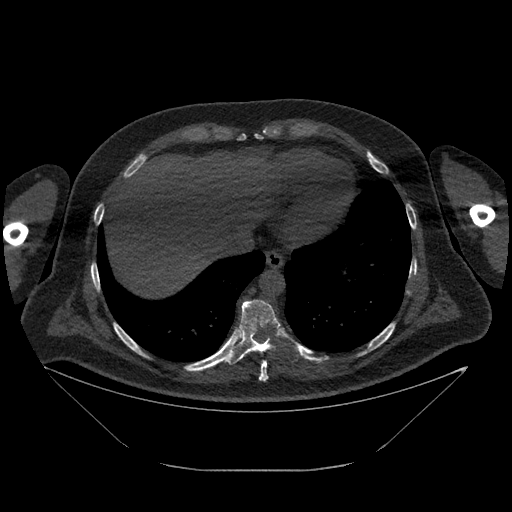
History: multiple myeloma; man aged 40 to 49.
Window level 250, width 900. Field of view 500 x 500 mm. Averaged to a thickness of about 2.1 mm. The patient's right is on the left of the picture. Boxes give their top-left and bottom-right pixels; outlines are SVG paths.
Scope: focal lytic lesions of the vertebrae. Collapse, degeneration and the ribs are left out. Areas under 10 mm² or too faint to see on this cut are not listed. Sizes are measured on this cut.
CT, axial slice, full field of view, conventional reconstruction; low-dose, no contrast.
Region: thoracic spine.
Vertebra: x1=227 y1=300 x2=280 y2=363.
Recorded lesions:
26 x 16 mm lytic lesion, at x1=257 y1=322 x2=276 y2=343; attenuation near 60 HU.
Total: one lytic lesion.